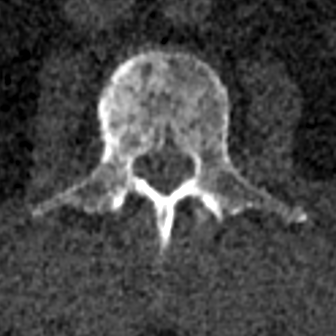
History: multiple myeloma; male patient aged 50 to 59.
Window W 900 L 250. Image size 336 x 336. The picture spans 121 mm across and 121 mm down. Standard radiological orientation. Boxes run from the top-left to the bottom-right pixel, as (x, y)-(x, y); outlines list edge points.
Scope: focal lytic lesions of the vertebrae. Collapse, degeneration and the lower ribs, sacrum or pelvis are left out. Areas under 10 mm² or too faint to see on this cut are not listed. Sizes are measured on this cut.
Axial CT of the spine, zoomed in, standard (polyenergetic) image; low-dose, no contrast.
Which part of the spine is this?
Region: lumbar spine.
The vertebra's cross-section is at (33, 49)-(305, 245).
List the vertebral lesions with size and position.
Focal lytic lesion, 5 x 4 mm, at (141, 63)-(151, 75).
Focal lytic lesion, 6 x 4 mm, at (203, 150)-(213, 165).